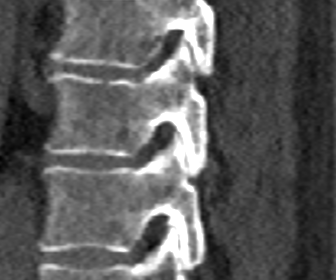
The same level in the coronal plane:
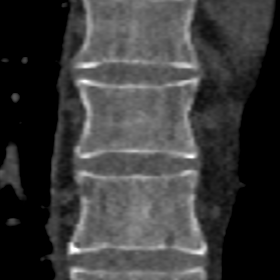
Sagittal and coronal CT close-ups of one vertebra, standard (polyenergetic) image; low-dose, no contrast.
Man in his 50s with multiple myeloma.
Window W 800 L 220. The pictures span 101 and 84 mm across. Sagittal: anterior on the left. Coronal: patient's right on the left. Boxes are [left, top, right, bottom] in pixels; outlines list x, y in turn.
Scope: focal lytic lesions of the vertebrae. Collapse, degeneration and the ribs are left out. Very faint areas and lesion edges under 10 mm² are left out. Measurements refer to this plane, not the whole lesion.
The pictures show the thoracic spine.
Centered on T9. Neighbors in view: T8, T10 and T11.
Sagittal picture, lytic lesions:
- 5 x 4 mm osteolytic lesion, at [140, 34, 154, 48].
- 15 x 9 mm osteolytic lesion, outline [76, 82, 89, 85, 107, 82, 112, 86, 123, 86, 124, 94, 120, 95, 114, 104, 104, 99, 100, 102, 112, 112, 89, 113, 84, 108, 90, 105, 81, 99, 86, 91].
- 6 x 3 mm osteolytic lesion, at [103, 222, 118, 236].
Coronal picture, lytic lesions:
4 x 3 mm osteolytic lesion, at [116, 44, 125, 58].
4 x 3 mm osteolytic lesion, at [113, 109, 124, 121].
9 x 5 mm osteolytic lesion, outline [173, 86, 180, 88, 178, 110, 175, 115, 168, 115, 169, 105, 165, 102, 168, 94, 165, 90].
4 x 4 mm osteolytic lesion, at [80, 182, 92, 194].
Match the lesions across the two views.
Sagittal [76, 82, 124, 113] matches coronal [165, 86, 180, 115]; AP 14 mm, transverse 5 mm, craniocaudal 9 mm.